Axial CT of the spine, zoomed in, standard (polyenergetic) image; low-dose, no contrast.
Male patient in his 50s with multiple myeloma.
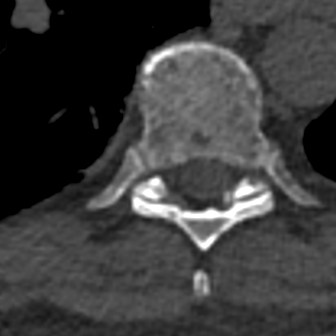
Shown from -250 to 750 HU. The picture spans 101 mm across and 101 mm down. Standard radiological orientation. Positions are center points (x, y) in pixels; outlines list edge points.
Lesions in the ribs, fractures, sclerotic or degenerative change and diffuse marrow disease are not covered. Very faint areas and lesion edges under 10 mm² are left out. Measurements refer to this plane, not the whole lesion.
Thoracic spine.
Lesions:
[{"label": "focal lytic lesion", "size": "5 x 4 mm", "location": "center (159, 134)"},
{"label": "focal lytic lesion", "size": "6 x 4 mm", "location": "center (200, 140)"}]